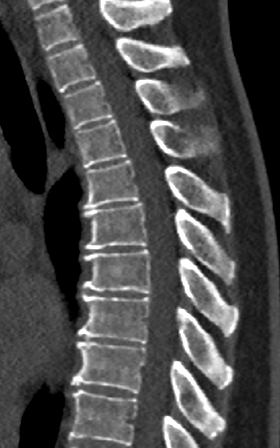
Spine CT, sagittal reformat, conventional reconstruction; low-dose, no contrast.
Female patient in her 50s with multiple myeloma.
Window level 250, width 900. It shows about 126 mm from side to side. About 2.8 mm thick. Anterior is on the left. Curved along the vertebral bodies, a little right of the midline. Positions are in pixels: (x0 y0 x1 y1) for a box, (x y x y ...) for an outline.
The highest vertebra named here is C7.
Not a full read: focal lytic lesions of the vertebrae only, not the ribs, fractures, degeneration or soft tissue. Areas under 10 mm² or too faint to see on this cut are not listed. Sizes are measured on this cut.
The image shows C7 to T10.
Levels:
C7: (28 0 61 8); T1: (36 0 172 50); T2: (48 38 188 91); T3: (64 79 198 128); T4: (77 120 195 167); T5: (85 161 229 231); T6: (85 203 233 279); T7: (85 250 237 335); T8: (79 295 231 387); T9: (71 342 225 438); T10: (69 391 198 447)
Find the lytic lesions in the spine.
11 x 7 mm focal lytic lesion, at (167 129 182 150); attenuation near 50 HU.
Summary: one focal lytic lesion.